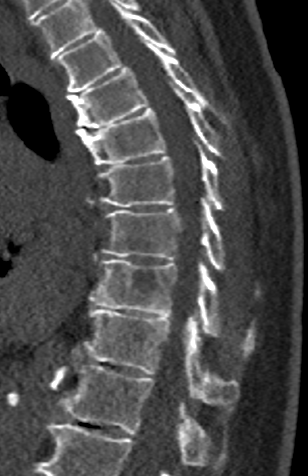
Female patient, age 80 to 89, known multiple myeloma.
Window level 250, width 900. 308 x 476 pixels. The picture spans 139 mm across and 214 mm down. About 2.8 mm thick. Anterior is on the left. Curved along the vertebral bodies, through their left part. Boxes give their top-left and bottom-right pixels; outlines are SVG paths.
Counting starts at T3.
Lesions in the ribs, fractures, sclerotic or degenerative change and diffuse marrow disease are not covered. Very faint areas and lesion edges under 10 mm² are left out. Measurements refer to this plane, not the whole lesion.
Spine CT, sagittal reformat, conventional reconstruction; low-dose, no contrast.
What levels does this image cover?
The image shows T3 to L1.
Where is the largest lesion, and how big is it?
Lytic lesion, 1.2 x 1.0 cm, at x1=132 y1=270 x2=156 y2=292.